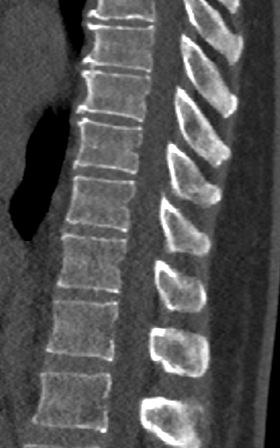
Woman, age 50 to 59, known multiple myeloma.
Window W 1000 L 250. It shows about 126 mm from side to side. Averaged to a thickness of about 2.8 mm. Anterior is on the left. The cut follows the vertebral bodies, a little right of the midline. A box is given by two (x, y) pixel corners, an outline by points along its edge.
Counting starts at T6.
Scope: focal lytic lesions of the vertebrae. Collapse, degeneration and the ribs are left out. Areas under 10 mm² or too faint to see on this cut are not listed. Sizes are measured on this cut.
Spine CT, sagittal reformat, standard (polyenergetic) image; low-dose, no contrast.
Vertebrae in view: T6 to L2.
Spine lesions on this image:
| Finding | Size | Location |
|---|---|---|
| osteolytic lesion | 1.1 x 0.9 cm | (82, 402)-(101, 422) |